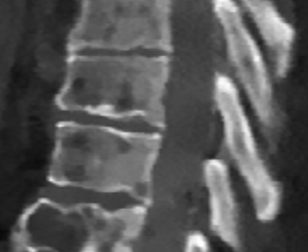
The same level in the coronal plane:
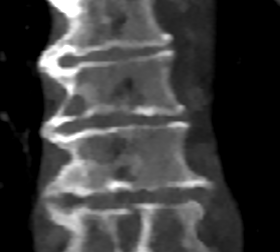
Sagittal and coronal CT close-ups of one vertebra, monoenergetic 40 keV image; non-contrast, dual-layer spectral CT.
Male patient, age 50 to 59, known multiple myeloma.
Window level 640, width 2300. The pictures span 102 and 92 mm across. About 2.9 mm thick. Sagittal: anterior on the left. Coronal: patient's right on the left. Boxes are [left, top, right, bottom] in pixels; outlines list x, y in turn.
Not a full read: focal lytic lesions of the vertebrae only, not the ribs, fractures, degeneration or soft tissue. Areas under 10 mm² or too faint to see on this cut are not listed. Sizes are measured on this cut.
Thoracic spine.
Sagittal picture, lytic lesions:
Focal lytic lesion, 8 x 4 mm, at [138, 6, 156, 27].
Focal lytic lesion, 11 x 8 mm, at [70, 78, 99, 104].
Focal lytic lesion, 10 x 4 mm, at [118, 82, 131, 111].
Focal lytic lesion, 8 x 6 mm, at [64, 165, 86, 182].
Focal lytic lesion, 8 x 5 mm, at [65, 134, 87, 149].
Focal lytic lesion, 4 x 4 mm, at [135, 183, 146, 195].
Focal lytic lesion, partly visible, at [26, 207, 105, 251].
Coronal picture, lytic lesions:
Focal lytic lesion, 12 x 6 mm, at [106, 2, 125, 37].
Focal lytic lesion, 8 x 6 mm, at [64, 95, 84, 115].
Focal lytic lesion, 12 x 9 mm, outline [124, 78, 130, 78, 137, 92, 144, 97, 142, 104, 130, 107, 128, 95, 116, 100, 111, 99, 110, 94, 114, 91, 115, 85].
Focal lytic lesion, 7 x 5 mm, at [108, 138, 125, 156].
Focal lytic lesion, 7 x 5 mm, at [115, 165, 134, 181].
Focal lytic lesion, partly visible, seen as 3 separate areas, [150, 209, 186, 251], [117, 213, 140, 251] and [85, 223, 113, 251].
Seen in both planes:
Sagittal [70, 78, 99, 104] matches coronal [110, 78, 144, 107]; AP 10 mm, transverse 11 mm, craniocaudal 10 mm.
The lesion at [64, 165, 86, 182] (sagittal) is the one at [115, 165, 134, 181] (coronal): 7 mm front to back, 6 mm side to side, 6 mm tall.
Sagittal [65, 134, 87, 149] matches coronal [108, 138, 125, 156]; AP 7 mm, transverse 6 mm, craniocaudal 6 mm.